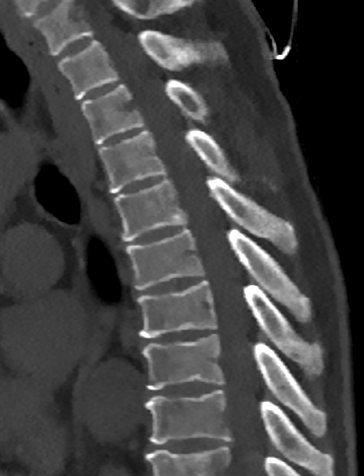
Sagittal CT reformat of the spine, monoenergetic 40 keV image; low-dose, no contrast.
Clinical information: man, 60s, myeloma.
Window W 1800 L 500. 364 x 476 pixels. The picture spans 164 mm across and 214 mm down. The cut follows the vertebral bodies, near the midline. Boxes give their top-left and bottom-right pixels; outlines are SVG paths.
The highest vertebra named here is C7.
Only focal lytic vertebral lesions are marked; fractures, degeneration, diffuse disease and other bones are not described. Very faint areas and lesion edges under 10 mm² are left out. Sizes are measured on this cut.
The image shows C7 to T10.
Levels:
C7: x1=16 y1=0 x2=45 y2=16
T1: x1=35 y1=0 x2=195 y2=54
T2: x1=58 y1=30 x2=218 y2=98
T3: x1=81 y1=80 x2=206 y2=142
T4: x1=98 y1=129 x2=234 y2=191
T5: x1=114 y1=178 x2=297 y2=254
T6: x1=127 y1=229 x2=310 y2=320
T7: x1=138 y1=282 x2=321 y2=375
T8: x1=142 y1=335 x2=325 y2=435
T9: x1=146 y1=391 x2=332 y2=475
T10: x1=146 y1=446 x2=298 y2=475
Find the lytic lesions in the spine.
6 mm lytic lesion, at x1=145 y1=150 x2=156 y2=155.
In all, one lytic lesion on this image.